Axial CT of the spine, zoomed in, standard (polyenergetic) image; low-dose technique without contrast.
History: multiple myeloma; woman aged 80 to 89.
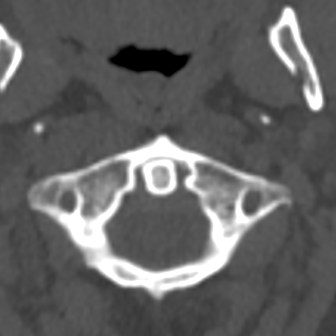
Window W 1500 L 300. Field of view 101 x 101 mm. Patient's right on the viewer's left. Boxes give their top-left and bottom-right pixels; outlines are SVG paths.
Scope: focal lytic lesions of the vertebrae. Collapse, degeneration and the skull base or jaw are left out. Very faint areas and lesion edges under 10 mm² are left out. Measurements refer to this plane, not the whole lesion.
Levels in the slice: C1 and C2.
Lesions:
No focal lytic lesion is marked on this image.